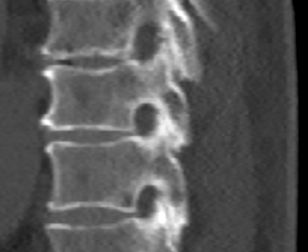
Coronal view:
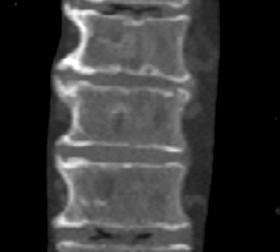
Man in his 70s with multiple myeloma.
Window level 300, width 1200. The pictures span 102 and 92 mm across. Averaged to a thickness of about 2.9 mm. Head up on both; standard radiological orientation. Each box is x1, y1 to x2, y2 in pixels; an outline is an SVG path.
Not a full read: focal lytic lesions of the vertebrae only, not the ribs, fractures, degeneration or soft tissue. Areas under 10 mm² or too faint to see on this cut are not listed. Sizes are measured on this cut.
Two enlarged CT reformats of a vertebra, sagittal then coronal, monoenergetic 80 keV image; unenhanced low-dose dual-energy scan.
Region: thoracic spine.
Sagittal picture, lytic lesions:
8 x 5 mm focal lytic lesion, at x1=71 y1=85 x2=89 y2=106.
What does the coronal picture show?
- 7 x 5 mm focal lytic lesion, at x1=153 y1=106 x2=167 y2=127.
- 7 x 6 mm focal lytic lesion, at x1=97 y1=177 x2=114 y2=198.
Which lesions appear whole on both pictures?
The lesion at x1=71 y1=85 x2=89 y2=106 (sagittal) is the one at x1=153 y1=106 x2=167 y2=127 (coronal): 6 mm front to back, 5 mm side to side, 7 mm tall.